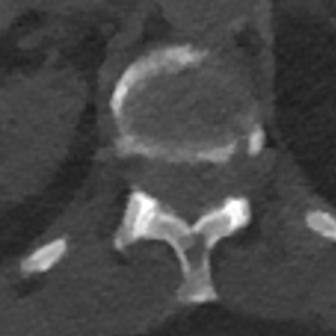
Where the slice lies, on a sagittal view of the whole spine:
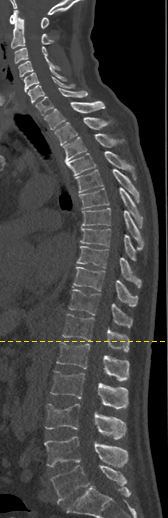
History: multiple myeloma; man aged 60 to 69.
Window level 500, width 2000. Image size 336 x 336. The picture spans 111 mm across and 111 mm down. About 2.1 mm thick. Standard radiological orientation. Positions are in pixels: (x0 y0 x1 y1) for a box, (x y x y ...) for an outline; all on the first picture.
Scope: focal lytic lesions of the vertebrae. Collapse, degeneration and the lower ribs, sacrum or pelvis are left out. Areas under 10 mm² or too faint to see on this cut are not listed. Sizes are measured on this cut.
Top picture: axial CT of the spine, zoomed in, 40 keV virtual monoenergetic image; unenhanced low-dose dual-energy scan.
The slice cuts parts of T12 and L1.
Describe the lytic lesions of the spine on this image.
No lytic lesion is recorded on this cut.